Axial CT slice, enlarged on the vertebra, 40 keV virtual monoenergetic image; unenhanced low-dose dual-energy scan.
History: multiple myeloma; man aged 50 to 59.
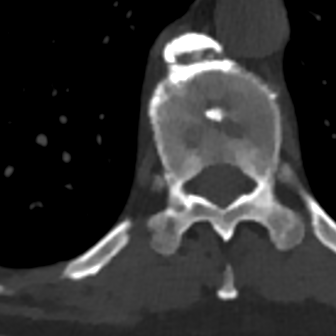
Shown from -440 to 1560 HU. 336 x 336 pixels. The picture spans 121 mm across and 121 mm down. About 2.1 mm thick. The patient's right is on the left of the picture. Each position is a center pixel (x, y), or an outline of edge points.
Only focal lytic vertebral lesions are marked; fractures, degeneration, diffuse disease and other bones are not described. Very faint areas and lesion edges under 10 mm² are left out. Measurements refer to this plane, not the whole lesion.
The slice lies in the thoracic spine.
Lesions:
Lytic lesion, 10 x 7 mm, at center (193, 136).
Lytic lesion, 11 x 6 mm, at center (228, 128).